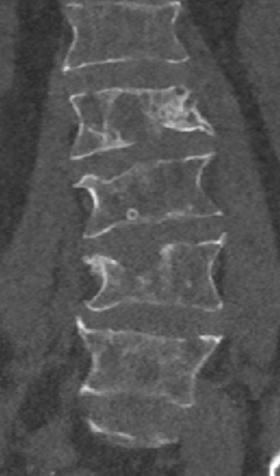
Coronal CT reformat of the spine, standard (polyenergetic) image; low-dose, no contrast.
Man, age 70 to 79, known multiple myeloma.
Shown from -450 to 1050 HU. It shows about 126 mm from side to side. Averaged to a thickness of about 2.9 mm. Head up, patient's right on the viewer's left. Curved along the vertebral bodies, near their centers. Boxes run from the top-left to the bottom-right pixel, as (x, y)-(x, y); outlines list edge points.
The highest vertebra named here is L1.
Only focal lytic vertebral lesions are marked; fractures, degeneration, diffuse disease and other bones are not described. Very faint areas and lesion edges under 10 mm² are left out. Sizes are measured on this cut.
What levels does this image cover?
The image shows L1 to L5.
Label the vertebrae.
L1: (62, 1)-(188, 71); L2: (68, 85)-(212, 157); L3: (75, 153)-(221, 237); L4: (83, 235)-(225, 311); L5: (77, 318)-(221, 405)
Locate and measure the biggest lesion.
Focal lytic lesion, 23 by 12 mm, seen as 2 separate areas, of which the first was measured, outline (188, 161) (196, 161) (198, 163) (185, 173) (182, 187) (168, 187) (161, 193) (157, 192) (153, 180) (153, 171) (166, 164) and (129, 184)-(136, 192).
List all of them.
- Focal lytic lesion, 14 by 9 mm, outline (89, 95) (92, 95) (97, 100) (97, 104) (102, 114) (102, 121) (99, 123) (87, 123) (83, 120) (81, 100).
- Focal lytic lesion, 21 by 15 mm, outline (123, 94) (134, 95) (138, 99) (145, 122) (151, 125) (139, 137) (123, 136) (114, 125) (111, 117) (116, 100).
- Focal lytic lesion, 23 by 12 mm, seen as 2 separate areas, of which the first was measured, outline (188, 161) (196, 161) (198, 163) (185, 173) (182, 187) (168, 187) (161, 193) (157, 192) (153, 180) (153, 171) (166, 164) and (129, 184)-(136, 192).
- Focal lytic lesion, 19 by 11 mm, outline (148, 263) (155, 263) (152, 276) (150, 277) (150, 271) (144, 271) (136, 275) (134, 277) (136, 281) (132, 291) (136, 294) (127, 293) (129, 289) (124, 281) (123, 273) (128, 267).
- Focal lytic lesion, 5 by 4 mm, at (194, 266)-(202, 277).
- Focal lytic lesion, 9 by 7 mm, at (103, 349)-(119, 367).
- Focal lytic lesion, 11 by 10 mm, outline (143, 360) (158, 365) (158, 376) (147, 383) (137, 377) (137, 370).
- Focal lytic lesion, 12 by 9 mm, outline (190, 338) (199, 340) (206, 348) (200, 356) (192, 361) (188, 361) (181, 353) (185, 350) (183, 346).